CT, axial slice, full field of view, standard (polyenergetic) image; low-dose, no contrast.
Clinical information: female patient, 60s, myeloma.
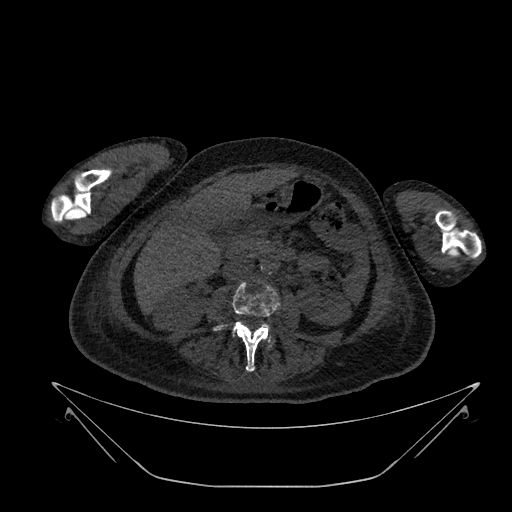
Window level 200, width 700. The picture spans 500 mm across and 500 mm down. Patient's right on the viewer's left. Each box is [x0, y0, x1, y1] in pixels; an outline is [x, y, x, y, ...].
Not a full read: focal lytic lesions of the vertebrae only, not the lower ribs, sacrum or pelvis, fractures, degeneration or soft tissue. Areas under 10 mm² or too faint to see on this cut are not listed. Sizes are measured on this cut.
The slice lies in the lumbar spine.
Recorded lesions:
- 21 x 13 mm focal osteolytic lesion, in 5 parts (size of the first), [244, 282, 264, 295], [235, 297, 248, 307], [251, 298, 261, 313], [265, 299, 270, 304] and [268, 307, 271, 312].